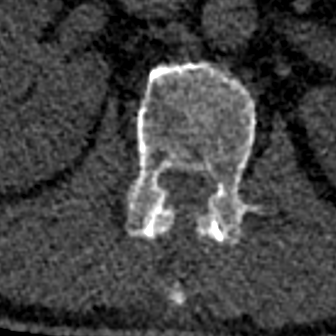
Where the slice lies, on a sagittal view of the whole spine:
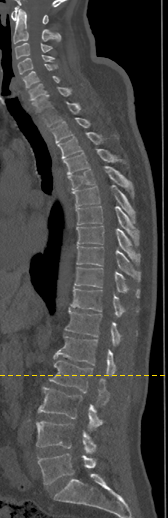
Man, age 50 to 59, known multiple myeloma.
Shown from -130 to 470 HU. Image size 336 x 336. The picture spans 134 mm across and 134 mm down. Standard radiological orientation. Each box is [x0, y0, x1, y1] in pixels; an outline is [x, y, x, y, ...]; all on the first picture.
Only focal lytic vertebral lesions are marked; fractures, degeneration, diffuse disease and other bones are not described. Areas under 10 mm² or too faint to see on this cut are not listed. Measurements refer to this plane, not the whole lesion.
First image: spine CT, axial close-up, conventional image; non-contrast, dual-layer spectral CT.
Levels in the slice: L1 and L2.
The vertebra's cross-section is at [125, 63, 258, 243].
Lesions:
No lytic lesion was outlined on this cut.